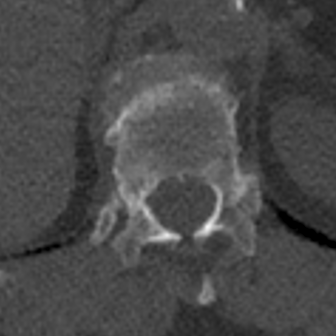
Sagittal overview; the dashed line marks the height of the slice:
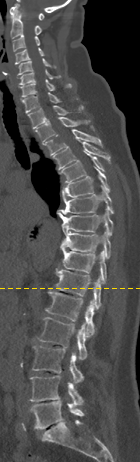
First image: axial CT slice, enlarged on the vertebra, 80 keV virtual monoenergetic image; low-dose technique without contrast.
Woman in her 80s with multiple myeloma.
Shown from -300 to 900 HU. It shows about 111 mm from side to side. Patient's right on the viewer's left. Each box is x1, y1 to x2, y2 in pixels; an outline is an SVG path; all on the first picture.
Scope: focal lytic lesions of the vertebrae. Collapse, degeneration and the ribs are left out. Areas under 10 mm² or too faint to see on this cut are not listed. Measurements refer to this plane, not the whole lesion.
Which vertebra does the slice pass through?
The slice passes through T12.
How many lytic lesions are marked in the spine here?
No lytic lesion is recorded on this cut.